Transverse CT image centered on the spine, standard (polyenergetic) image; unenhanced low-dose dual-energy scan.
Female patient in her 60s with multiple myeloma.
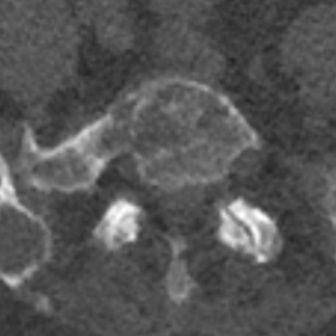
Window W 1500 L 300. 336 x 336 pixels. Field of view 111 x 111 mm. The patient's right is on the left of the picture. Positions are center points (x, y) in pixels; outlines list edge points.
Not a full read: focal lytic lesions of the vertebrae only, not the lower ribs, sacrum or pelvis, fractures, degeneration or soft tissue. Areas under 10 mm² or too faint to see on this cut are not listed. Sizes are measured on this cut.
Region: lumbar spine.
Level: L5.
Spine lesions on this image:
26 by 16 mm focal osteolytic lesion, outline (155, 103) (159, 103) (160, 110) (177, 124) (175, 130) (180, 136) (180, 142) (172, 146) (156, 146) (145, 155) (134, 151) (126, 140) (114, 143) (108, 148) (102, 142) (109, 129) (125, 126) (134, 135) (140, 115) (148, 105). 10 by 8 mm focal osteolytic lesion, outline (210, 105) (224, 109) (223, 113) (214, 117) (219, 131) (217, 134) (211, 128) (200, 128) (197, 125) (200, 117).
Summary: two focal osteolytic lesions. Largest: 26 by 16 mm.